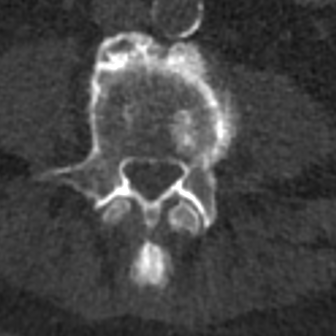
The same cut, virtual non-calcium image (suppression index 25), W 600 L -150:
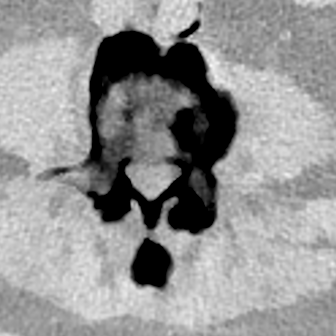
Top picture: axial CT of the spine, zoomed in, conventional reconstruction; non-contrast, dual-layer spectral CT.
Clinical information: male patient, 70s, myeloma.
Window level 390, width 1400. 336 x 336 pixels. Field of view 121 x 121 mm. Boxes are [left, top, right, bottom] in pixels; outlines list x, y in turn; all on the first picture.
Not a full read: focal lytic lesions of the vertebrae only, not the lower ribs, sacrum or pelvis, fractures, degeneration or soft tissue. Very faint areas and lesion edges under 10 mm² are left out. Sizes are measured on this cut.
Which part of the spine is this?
The slice lies in the lumbar spine.
Vertebra: [39, 32, 238, 226].
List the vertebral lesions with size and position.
- Focal osteolytic lesion, 14 x 8 mm, seen as 2 separate areas, of which the first was measured, outline [183, 86, 189, 90, 189, 95, 194, 98, 194, 103, 184, 107, 177, 102, 175, 112, 165, 119, 160, 109, 166, 100, 175, 102, 177, 95, 182, 92] and [109, 84, 124, 107]; about 110 HU inside.